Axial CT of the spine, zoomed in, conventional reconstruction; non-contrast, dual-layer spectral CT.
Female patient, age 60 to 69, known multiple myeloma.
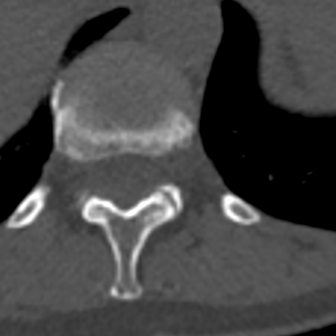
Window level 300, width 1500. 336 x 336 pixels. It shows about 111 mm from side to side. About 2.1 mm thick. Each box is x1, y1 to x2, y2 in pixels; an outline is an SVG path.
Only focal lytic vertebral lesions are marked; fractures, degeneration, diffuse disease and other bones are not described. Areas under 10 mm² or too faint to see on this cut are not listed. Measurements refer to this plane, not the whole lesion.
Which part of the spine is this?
Region: thoracic spine.
Vertebra: x1=51 y1=86 x2=194 y2=301.
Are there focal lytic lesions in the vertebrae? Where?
No lytic lesion is recorded on this cut.